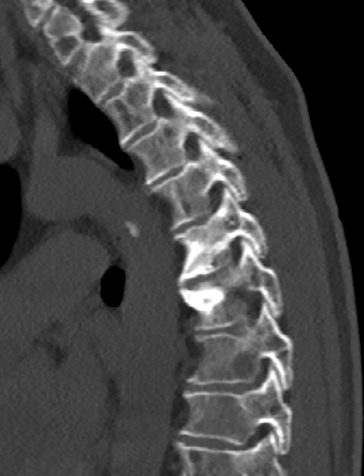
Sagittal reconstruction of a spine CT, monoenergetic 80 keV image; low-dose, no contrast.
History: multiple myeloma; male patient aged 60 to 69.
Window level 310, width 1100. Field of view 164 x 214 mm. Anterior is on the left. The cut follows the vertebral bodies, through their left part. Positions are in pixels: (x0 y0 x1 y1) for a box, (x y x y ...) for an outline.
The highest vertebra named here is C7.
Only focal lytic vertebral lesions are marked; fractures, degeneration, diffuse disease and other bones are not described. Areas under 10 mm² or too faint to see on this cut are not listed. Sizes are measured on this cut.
Vertebrae in view: C7 to T10.
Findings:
0.8 x 0.7 cm focal osteolytic lesion, at (59 36 76 52). Focal osteolytic lesion, 1.4 x 0.5 cm, at (114 100 130 129). 1.2 x 1.0 cm focal osteolytic lesion, outline (237 355 252 355 254 357 252 359 254 365 253 369 247 377 236 375 233 364). Focal osteolytic lesion, 0.7 x 0.4 cm, at (190 451 200 465).
Total: four focal osteolytic lesions. The largest measures 1.4 x 0.5 cm.